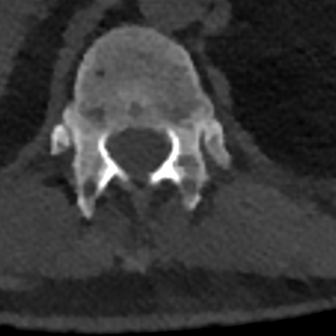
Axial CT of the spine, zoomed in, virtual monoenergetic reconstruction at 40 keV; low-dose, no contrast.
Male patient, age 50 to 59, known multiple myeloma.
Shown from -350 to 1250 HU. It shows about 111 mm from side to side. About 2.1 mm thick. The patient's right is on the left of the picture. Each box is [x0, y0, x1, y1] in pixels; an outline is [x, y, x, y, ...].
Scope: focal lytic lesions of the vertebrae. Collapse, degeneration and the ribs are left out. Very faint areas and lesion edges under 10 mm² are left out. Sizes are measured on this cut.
Region: thoracic spine.
The vertebra's cross-section is at [63, 27, 213, 216].
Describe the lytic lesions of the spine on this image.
Lytic lesion, 0.6 x 0.5 cm, at [87, 107, 103, 121].
Summary: one lytic lesion.